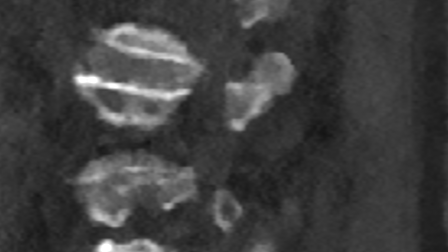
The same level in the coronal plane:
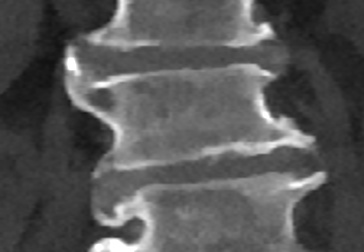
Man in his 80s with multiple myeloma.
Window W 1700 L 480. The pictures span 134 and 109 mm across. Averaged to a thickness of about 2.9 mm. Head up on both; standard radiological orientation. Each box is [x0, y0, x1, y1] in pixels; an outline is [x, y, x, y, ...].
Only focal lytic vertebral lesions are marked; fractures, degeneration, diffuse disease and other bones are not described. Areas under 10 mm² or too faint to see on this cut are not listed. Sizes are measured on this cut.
Spine CT, one level in sagittal and coronal reformats, monoenergetic 40 keV image; low-dose technique without contrast.
Region: lumbar spine.
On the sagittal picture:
Osteolytic lesion, 10 x 6 mm, at [95, 89, 125, 112].
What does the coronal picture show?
7 x 6 mm osteolytic lesion, at [91, 90, 112, 109].
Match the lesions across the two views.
The lesion at [95, 89, 125, 112] (sagittal) is the one at [91, 90, 112, 109] (coronal): 9 mm front to back, 6 mm side to side, 7 mm tall.